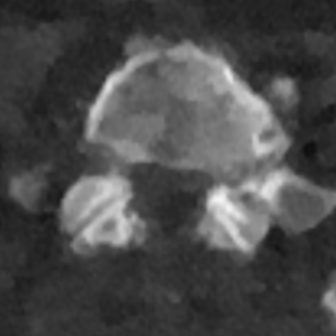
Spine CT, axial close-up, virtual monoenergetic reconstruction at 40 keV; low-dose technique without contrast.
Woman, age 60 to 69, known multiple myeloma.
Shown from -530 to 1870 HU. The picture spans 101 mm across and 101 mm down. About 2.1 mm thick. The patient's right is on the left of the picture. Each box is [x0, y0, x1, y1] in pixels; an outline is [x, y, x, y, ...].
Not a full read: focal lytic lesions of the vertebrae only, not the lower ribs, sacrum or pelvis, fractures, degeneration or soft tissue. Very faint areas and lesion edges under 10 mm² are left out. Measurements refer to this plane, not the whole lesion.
Region: lumbar spine.
Level: L5.
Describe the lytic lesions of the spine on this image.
No focal lytic lesion is marked on this image.